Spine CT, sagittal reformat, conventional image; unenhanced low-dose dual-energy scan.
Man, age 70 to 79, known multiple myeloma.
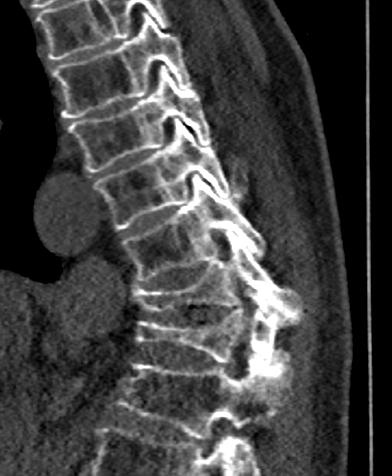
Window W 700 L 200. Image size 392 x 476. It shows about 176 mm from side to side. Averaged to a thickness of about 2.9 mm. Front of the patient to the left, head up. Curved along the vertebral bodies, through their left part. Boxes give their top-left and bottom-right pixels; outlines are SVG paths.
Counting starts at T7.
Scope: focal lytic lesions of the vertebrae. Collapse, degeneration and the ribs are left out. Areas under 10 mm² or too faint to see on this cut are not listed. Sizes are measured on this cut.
Vertebrae in view: T7 to L3.
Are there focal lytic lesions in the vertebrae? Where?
Focal lytic lesion, 18 by 10 mm, in 3 parts (size of the first), x1=51 y1=17 x2=77 y2=51, outline M94 1L101 6L103 11H109L111 7L114 6L120 8V12L109 14L108 22L99 24L92 12V2Z and x1=82 y1=25 x2=89 y2=36. Focal lytic lesion, 16 by 10 mm, at x1=70 y1=74 x2=97 y2=104. Focal lytic lesion, 17 by 10 mm, at x1=107 y1=57 x2=128 y2=93. 17 by 12 mm focal lytic lesion, at x1=103 y1=121 x2=138 y2=154. Focal lytic lesion, 7 by 3 mm, at x1=146 y1=114 x2=160 y2=120. Focal lytic lesion, 22 by 11 mm, in 3 parts (size of the first), outline M134 171L147 180V184L141 189V193L147 197V203L144 207H132L129 216L123 217L122 207L137 193V191L127 183L128 180L126 177L128 173Z, x1=150 y1=192 x2=161 y2=204 and x1=107 y1=184 x2=117 y2=198. 4 by 3 mm focal lytic lesion, at x1=163 y1=169 x2=170 y2=177. Focal lytic lesion, 24 by 15 mm, in 2 parts (size of the first), outline M179 226H181L186 233L188 249L182 252L177 261L160 257L154 262L153 267L146 266L139 250V242L149 238L158 239L172 250L181 252V239L178 235Z and x1=209 y1=210 x2=221 y2=218. 6 by 4 mm focal lytic lesion, at x1=142 y1=328 x2=153 y2=339. 5 by 3 mm focal lytic lesion, at x1=204 y1=338 x2=214 y2=345. 34 by 19 mm focal lytic lesion, in 2 parts (size of the first), outline M175 377L196 382H201L205 377L216 378L217 387L214 391L219 405L209 411L195 403L190 415L184 419L172 417L165 411H151L150 408L159 402L166 401L171 393L174 395L177 393L178 386L175 384L172 387L170 382V378Z and x1=130 y1=379 x2=149 y2=406. Partly shown focal lytic lesion, outline M112 439L119 441L110 453L112 462L126 461L125 458L129 454L125 448L131 442L140 447L164 450L165 457L160 461V464L155 463L153 459H146L147 463L138 466L141 471L158 475H117L108 473L107 468L110 466L106 463L109 453L107 444Z.
In all, twelve focal lytic lesions on this image.